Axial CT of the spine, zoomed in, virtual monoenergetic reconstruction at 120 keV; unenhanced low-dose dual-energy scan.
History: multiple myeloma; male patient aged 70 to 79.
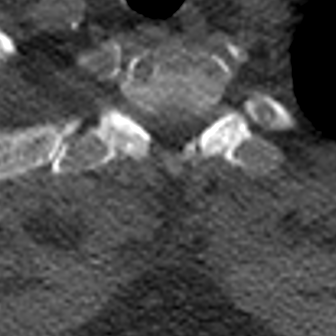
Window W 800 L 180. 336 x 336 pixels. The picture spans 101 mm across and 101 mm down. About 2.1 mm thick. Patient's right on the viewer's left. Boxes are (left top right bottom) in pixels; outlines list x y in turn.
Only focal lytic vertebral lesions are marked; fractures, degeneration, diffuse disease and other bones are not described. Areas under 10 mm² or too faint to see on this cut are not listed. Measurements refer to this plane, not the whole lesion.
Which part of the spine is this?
Thoracic spine.
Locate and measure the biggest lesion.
Osteolytic lesion, 7 mm, at (134 59 152 80).